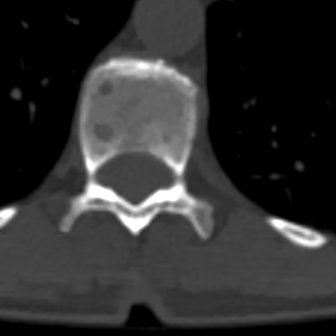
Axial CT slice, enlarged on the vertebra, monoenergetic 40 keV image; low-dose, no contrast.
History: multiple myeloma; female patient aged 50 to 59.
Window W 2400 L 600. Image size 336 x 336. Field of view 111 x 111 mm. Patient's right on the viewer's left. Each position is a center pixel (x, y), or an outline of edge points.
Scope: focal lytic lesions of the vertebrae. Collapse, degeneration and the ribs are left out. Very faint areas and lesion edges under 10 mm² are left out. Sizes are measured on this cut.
The slice lies in the thoracic spine.
Level: T11.
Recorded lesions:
6 by 5 mm focal lytic lesion, at center (103, 132). 5 by 3 mm focal lytic lesion, at center (105, 89).
Summary: two focal lytic lesions.